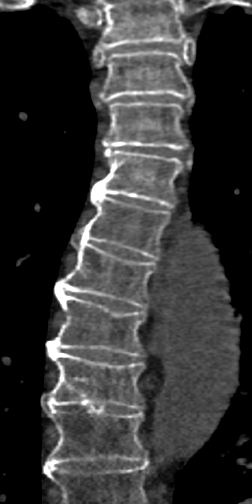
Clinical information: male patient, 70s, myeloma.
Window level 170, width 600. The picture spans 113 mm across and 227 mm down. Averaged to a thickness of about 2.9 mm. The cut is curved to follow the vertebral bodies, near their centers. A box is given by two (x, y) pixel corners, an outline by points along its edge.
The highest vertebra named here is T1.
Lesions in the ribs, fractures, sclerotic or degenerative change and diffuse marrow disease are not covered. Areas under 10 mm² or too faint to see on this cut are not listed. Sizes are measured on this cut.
Coronal CT reformat of the spine, conventional reconstruction; unenhanced low-dose dual-energy scan.
Levels shown: T1 to T10.
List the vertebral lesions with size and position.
Focal osteolytic lesion, 10 x 4 mm, at (151, 5)-(172, 13). 9 x 4 mm focal osteolytic lesion, at (166, 18)-(177, 35). Focal osteolytic lesion, 9 x 6 mm, at (159, 109)-(174, 125). Focal osteolytic lesion, 8 x 4 mm, at (158, 166)-(172, 175). 12 x 6 mm focal osteolytic lesion, at (84, 249)-(101, 269); about 30 HU inside. Partly visible focal osteolytic lesion, seen as 2 separate areas, (67, 477)-(110, 503) and outline (64, 418) (71, 424) (75, 421) (85, 419) (92, 423) (94, 427) (84, 434) (89, 446) (82, 444) (76, 438) (69, 435) (69, 431) (64, 429) (62, 425); about 0 HU inside. 9 x 7 mm focal osteolytic lesion, at (104, 430)-(119, 448); about 0 HU inside. Partly visible focal osteolytic lesion, at (117, 475)-(132, 503); about 10 HU inside.
Total: eight focal osteolytic lesions.